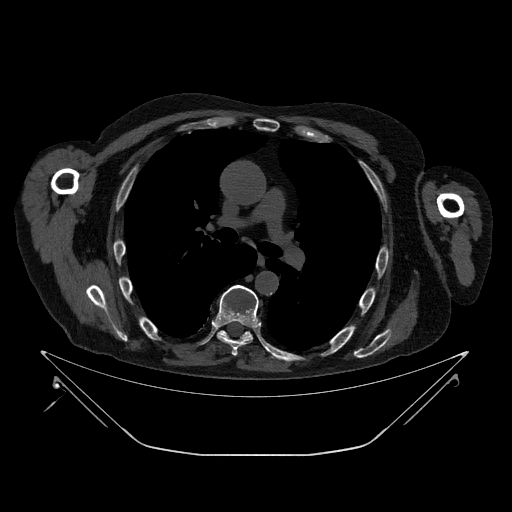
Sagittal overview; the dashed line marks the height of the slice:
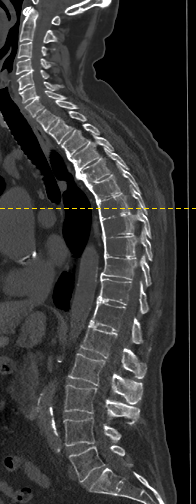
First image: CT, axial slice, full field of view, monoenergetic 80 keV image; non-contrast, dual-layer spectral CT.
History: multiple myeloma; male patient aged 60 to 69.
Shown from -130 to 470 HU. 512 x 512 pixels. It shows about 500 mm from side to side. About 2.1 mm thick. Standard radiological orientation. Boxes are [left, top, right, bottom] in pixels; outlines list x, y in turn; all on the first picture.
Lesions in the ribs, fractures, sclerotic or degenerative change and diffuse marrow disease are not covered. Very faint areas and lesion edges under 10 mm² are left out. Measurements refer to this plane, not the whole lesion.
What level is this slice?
The slice cuts parts of T6, T7 and T8.
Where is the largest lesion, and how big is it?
33 x 24 mm focal lytic lesion, outline [238, 288, 252, 294, 255, 299, 254, 308, 246, 309, 245, 314, 235, 312, 227, 306, 227, 303, 224, 300, 223, 301, 223, 298, 230, 291].